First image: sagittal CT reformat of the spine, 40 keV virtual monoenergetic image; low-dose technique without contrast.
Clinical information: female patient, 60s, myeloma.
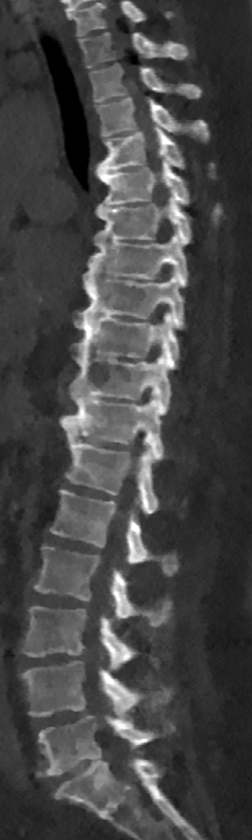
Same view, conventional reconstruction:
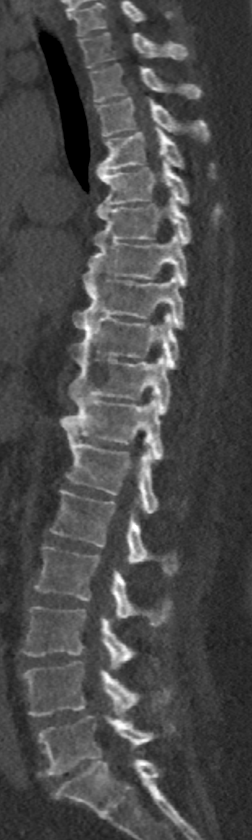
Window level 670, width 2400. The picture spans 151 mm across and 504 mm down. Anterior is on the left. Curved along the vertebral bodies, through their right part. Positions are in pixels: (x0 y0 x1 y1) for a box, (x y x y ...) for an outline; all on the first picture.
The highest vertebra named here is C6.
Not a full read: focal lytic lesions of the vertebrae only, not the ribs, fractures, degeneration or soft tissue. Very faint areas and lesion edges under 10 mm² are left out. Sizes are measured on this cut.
Levels shown: C6 to L5.
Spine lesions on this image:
| Label | Size on this cut | Position |
|---|---|---|
| focal osteolytic lesion | 14 x 6 mm | (97 266 107 288) |
| focal osteolytic lesion | 5 x 3 mm | (104 294 111 300) |
| focal osteolytic lesion | 9 x 4 mm | (90 344 96 358) |
| focal osteolytic lesion | 16 x 12 mm | in 2 parts (size of the first), (89 361 109 386) and (115 365 122 370) |